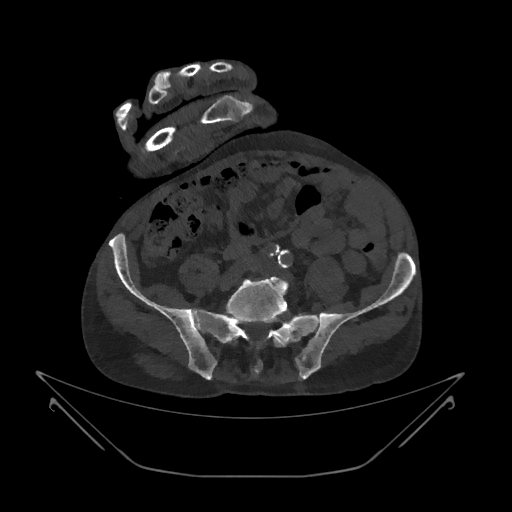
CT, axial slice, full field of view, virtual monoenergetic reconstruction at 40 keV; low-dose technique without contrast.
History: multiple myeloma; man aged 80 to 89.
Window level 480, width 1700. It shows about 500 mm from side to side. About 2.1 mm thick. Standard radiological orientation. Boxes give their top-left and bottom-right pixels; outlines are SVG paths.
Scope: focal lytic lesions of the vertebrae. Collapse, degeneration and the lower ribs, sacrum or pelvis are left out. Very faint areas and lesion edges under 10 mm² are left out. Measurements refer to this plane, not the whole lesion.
Region: lumbar spine.
Vertebra: x1=226 y1=277 x2=287 y2=346.
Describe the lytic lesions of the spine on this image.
No lytic lesion was outlined on this cut.